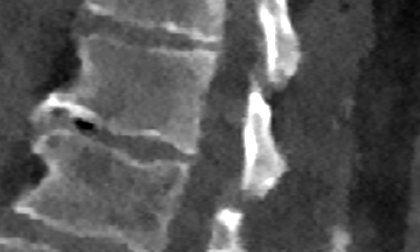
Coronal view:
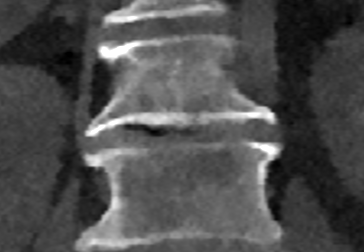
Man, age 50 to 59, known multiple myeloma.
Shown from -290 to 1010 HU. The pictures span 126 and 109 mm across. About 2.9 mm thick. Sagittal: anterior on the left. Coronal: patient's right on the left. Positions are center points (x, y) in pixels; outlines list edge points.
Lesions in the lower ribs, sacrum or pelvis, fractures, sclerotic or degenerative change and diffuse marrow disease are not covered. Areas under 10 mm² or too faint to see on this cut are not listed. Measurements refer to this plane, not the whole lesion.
Sagittal and coronal CT close-ups of one vertebra, monoenergetic 40 keV image; low-dose, no contrast.
Region: thoracic and lumbar spine.
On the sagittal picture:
No lytic lesion was outlined on this cut.
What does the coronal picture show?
No lytic lesion was outlined on this cut.